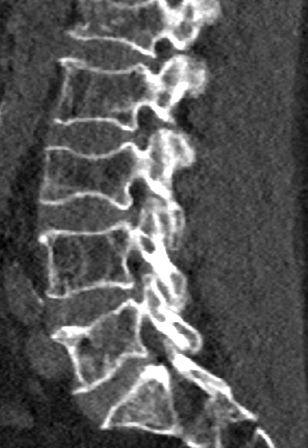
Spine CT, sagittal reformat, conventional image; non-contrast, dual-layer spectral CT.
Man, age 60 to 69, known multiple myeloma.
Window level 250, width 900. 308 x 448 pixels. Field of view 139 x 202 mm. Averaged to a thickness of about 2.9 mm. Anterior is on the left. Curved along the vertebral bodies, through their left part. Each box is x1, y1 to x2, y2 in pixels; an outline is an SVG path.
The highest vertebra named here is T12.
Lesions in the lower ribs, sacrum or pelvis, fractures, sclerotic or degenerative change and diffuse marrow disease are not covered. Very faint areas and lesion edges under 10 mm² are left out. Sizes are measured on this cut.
Vertebrae in view: T12 to L5.
Levels:
T12: x1=207 y1=0 x2=219 y2=21; L1: x1=70 y1=0 x2=204 y2=87; L2: x1=53 y1=54 x2=193 y2=162; L3: x1=40 y1=128 x2=184 y2=248; L4: x1=39 y1=198 x2=186 y2=310; L5: x1=51 y1=274 x2=201 y2=393
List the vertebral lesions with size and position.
Lytic lesion, 22 x 11 mm, in 2 parts (size of the first), outline M143 10L145 11L144 29L138 27L133 28L129 37L102 34L110 32L114 26L123 24L126 21V18L122 16L123 13L130 12L138 15Z and x1=105 y1=10 x2=116 y2=20. 27 x 12 mm lytic lesion, in 3 parts (size of the first), outline M132 72L138 74L140 78L139 85L145 89L143 94L138 97L131 94L123 95L118 101L103 96L99 106V113H93L91 110L96 106L93 100L98 98L109 83L116 92L120 90L121 82L125 89Z, outline M80 70H83L89 76V83L84 91L82 102L78 104L80 112L64 117V109L71 107L74 99V93L70 83Z and x1=118 y1=114 x2=128 y2=121. 33 x 17 mm lytic lesion, outline M120 153H128L130 160L125 172L119 175V183L110 193H105L100 189L70 184V178L62 169L58 168L61 164H68L75 173L81 160L90 162L93 164L91 176L95 184L99 185L105 179L103 164Z. 24 x 16 mm lytic lesion, in 4 parts (size of the first), x1=80 y1=236 x2=121 y2=281, x1=53 y1=237 x2=79 y2=268, x1=113 y1=230 x2=123 y2=242 and x1=62 y1=272 x2=73 y2=278. 17 x 7 mm lytic lesion, outline M82 338H88L91 345L97 350V355L102 359L101 369L96 368L92 356L79 352V342Z. Lytic lesion, 9 x 6 mm, at x1=118 y1=310 x2=130 y2=330.
Summary: six lytic lesions. Largest: 33 x 17 mm.